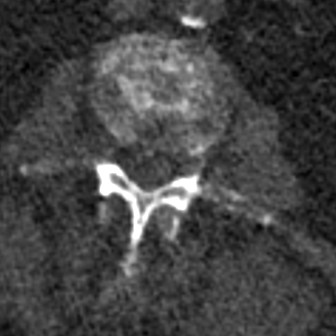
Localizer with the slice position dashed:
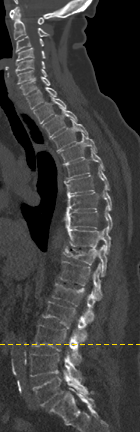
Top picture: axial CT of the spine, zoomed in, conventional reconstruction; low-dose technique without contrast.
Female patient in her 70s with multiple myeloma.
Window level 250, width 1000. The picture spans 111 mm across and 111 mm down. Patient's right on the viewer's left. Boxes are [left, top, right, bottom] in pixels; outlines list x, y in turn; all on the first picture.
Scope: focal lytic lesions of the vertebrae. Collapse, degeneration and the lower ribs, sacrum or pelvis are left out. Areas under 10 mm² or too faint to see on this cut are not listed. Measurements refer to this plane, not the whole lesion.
Levels in the slice: L2 and L3.
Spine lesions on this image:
- 6 mm focal osteolytic lesion, at [196, 117, 212, 132].